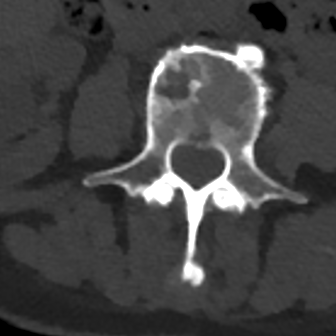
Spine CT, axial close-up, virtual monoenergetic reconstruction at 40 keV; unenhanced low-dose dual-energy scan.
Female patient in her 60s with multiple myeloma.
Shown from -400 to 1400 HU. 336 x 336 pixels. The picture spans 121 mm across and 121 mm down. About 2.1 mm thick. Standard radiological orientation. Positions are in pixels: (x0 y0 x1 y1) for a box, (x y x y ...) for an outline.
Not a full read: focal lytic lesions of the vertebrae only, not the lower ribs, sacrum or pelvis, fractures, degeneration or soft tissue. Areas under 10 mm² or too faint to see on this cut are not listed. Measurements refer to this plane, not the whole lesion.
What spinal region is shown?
Lumbar spine.
The vertebra's cross-section is at (84 43 306 278).
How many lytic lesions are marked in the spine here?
One osteolytic lesion.
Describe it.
Osteolytic lesion, 13 mm, at (157 70 187 98).